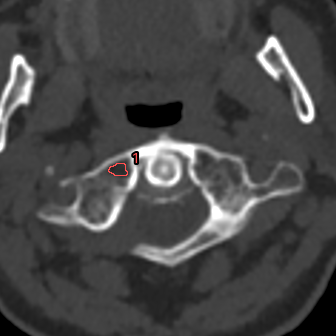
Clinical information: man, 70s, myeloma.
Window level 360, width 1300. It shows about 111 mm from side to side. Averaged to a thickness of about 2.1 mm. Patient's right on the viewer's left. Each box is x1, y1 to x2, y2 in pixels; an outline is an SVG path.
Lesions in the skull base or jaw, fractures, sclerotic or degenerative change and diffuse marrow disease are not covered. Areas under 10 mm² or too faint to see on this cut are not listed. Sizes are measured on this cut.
Transverse CT image centered on the spine, conventional reconstruction; low-dose, no contrast.
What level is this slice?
Levels in the slice: C1 and C2.
C1 lies at x1=39 y1=135 x2=304 y2=266.
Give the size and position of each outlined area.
1. Focal lytic lesion, 0.6 x 0.3 cm, at x1=109 y1=164 x2=126 y2=174.